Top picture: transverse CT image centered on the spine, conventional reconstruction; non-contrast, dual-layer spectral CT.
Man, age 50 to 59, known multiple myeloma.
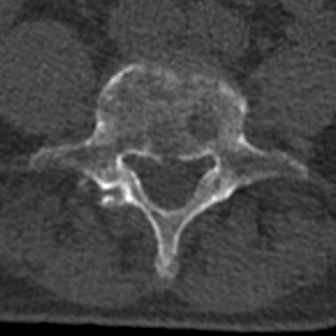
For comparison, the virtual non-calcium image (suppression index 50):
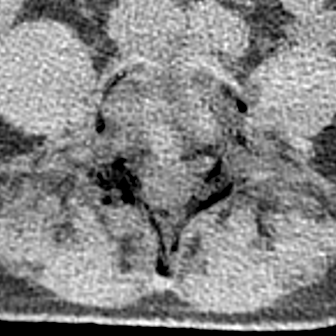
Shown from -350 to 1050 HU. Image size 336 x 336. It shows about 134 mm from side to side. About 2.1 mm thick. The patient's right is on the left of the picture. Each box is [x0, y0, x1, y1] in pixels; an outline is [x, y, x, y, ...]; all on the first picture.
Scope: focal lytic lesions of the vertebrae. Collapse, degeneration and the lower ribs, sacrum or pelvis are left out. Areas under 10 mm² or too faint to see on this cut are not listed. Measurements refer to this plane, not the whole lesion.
The slice lies in the lumbar spine.
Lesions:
- Lytic lesion, 9 mm, at [66, 148, 87, 160].
- Lytic lesion, 18 mm, seen as 2 separate areas, of which the first was measured, [146, 122, 182, 162] and [116, 132, 143, 153]; about 50 HU inside.
- Lytic lesion, 5 mm, at [118, 88, 128, 100].
- Lytic lesion, 6 mm, at [137, 73, 150, 84].
- Lytic lesion, 16 mm, at [185, 106, 217, 144]; about 30 HU inside.